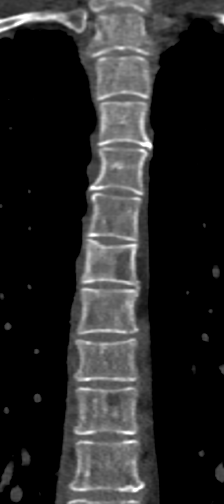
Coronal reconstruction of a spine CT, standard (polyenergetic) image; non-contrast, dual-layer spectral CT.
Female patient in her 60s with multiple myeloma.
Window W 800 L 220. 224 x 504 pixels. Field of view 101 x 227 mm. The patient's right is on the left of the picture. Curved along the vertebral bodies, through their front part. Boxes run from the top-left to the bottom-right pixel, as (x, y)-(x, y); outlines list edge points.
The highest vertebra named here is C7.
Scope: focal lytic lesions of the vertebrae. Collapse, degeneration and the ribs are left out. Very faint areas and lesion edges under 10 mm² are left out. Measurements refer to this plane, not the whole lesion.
The image shows C7 to T11.
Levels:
C7: (89, 0)-(150, 11); T1: (88, 14)-(152, 55); T2: (95, 57)-(150, 99); T3: (97, 102)-(150, 147); T4: (91, 148)-(146, 193); T5: (88, 193)-(139, 240); T6: (82, 240)-(137, 284); T7: (78, 289)-(137, 333); T8: (75, 340)-(137, 379); T9: (75, 387)-(137, 434); T10: (69, 441)-(144, 491); T11: (69, 499)-(139, 503)
Lesions:
[{"label": "focal lytic lesion", "size": "13 x 7 mm", "location": "(114, 251)-(129, 280)", "density": "mean about 60 HU"},
{"label": "focal lytic lesion", "size": "6 x 4 mm", "location": "(87, 311)-(96, 324)"},
{"label": "focal lytic lesion", "size": "8 x 5 mm", "location": "(106, 394)-(122, 405)"}]